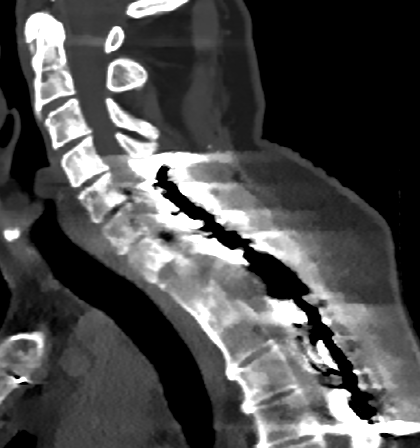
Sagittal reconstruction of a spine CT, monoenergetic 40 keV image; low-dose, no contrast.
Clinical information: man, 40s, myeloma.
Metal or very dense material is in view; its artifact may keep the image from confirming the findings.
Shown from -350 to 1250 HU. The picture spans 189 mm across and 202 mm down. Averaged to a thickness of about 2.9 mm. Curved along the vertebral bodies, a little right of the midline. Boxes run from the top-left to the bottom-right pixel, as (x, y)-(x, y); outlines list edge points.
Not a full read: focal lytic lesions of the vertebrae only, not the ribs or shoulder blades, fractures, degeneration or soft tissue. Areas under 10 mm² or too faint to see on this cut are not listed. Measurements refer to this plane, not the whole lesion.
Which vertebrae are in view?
The image shows C1 to T6.
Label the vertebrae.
C1: (26, 14)-(123, 52)
C2: (33, 14)-(146, 113)
C3: (46, 98)-(157, 148)
C4: (63, 132)-(155, 185)
C5: (79, 155)-(162, 222)
C6: (102, 179)-(177, 254)
C7: (130, 214)-(193, 281)
T1: (161, 239)-(222, 310)
T2: (191, 260)-(253, 343)
T3: (219, 301)-(307, 373)
T4: (228, 343)-(328, 409)
T5: (246, 390)-(378, 447)
T6: (290, 426)-(380, 447)
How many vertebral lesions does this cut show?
Two focal osteolytic lesions.
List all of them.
- 7 mm focal osteolytic lesion, at (41, 71)-(52, 81).
- 12 mm focal osteolytic lesion, at (269, 405)-(293, 418).